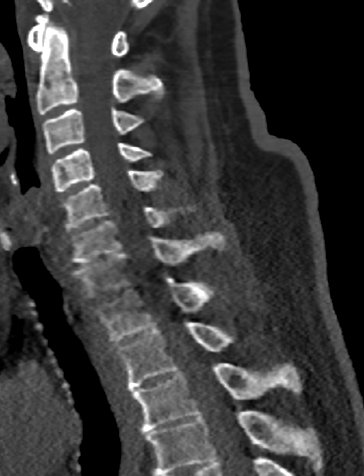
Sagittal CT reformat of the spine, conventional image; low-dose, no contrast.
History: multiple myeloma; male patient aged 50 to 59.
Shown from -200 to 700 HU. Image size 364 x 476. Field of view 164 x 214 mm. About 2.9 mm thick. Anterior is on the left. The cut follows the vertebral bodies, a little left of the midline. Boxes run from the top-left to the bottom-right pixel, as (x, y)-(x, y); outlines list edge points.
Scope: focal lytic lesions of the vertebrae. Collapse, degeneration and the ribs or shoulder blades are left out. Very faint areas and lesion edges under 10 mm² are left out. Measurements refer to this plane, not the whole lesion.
Vertebrae in view: C1 to T5.
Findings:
Focal lytic lesion, 6 x 3 mm, at (44, 79)-(52, 90).
In all, one focal lytic lesion on this image.